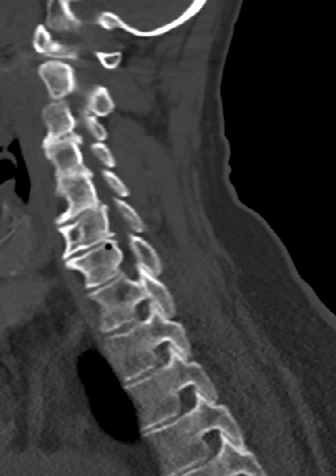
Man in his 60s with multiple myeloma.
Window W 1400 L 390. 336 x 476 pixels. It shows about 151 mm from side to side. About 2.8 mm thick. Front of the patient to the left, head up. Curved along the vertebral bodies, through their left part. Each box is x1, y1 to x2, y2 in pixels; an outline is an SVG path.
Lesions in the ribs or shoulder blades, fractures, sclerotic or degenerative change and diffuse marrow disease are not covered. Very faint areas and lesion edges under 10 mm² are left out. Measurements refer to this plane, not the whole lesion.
Sagittal reconstruction of a spine CT, standard (polyenergetic) image; unenhanced low-dose dual-energy scan.
The image shows C1 to T5.
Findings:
7 by 4 mm focal lytic lesion, at x1=57 y1=150 x2=72 y2=160.
4 by 3 mm focal lytic lesion, at x1=93 y1=252 x2=100 y2=261.
7 by 5 mm focal lytic lesion, at x1=117 y1=287 x2=129 y2=300.